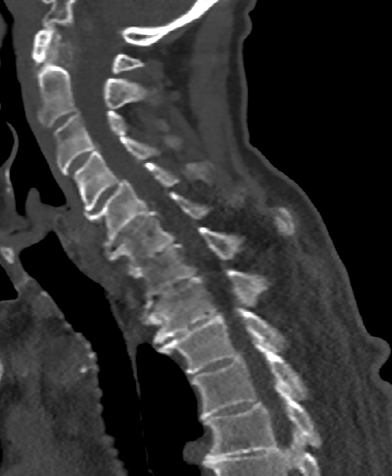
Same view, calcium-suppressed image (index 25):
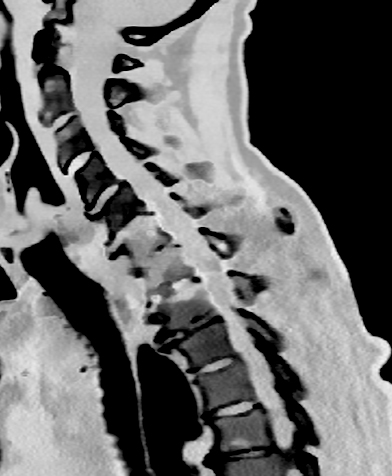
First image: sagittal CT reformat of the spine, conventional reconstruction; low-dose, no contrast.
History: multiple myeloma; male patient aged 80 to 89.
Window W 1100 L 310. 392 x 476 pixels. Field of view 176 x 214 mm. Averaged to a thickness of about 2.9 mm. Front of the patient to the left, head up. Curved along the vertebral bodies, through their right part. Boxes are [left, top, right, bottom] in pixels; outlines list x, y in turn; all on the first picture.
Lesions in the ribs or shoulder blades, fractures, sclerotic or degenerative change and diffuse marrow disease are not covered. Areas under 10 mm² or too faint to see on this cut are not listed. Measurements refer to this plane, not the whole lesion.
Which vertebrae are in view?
Levels shown: C1 to T5.
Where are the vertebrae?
C1: [31, 30, 143, 72]; C2: [38, 62, 161, 126]; C3: [53, 111, 165, 173]; C4: [73, 135, 176, 210]; C5: [86, 164, 200, 247]; C6: [107, 192, 210, 265]; C7: [129, 217, 293, 300]; T1: [147, 271, 266, 342]; T2: [159, 308, 284, 372]; T3: [192, 344, 306, 417]; T4: [205, 384, 321, 460]; T5: [206, 431, 321, 475]
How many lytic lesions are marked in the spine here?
One lytic lesion.
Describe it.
8 x 3 mm lytic lesion, at [231, 439, 248, 446].